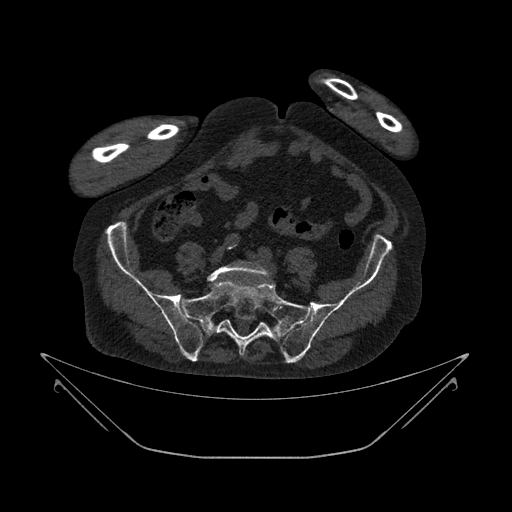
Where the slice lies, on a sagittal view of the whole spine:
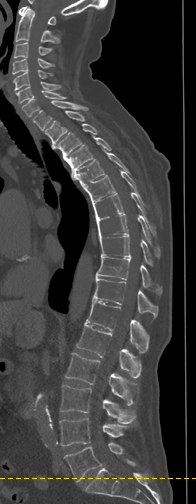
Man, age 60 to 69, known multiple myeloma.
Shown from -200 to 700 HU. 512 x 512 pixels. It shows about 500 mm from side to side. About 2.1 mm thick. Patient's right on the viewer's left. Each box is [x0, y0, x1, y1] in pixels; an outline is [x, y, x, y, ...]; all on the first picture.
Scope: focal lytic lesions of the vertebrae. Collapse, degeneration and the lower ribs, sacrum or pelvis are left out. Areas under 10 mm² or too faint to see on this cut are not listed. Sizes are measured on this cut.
First image: CT, axial slice, full field of view, standard (polyenergetic) image; low-dose technique without contrast.
The slice passes through L5.
L5 lies at [208, 261, 266, 280].
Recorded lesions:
No lytic lesion was outlined on this cut.